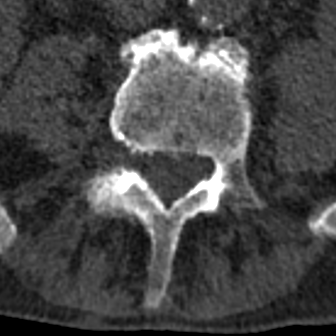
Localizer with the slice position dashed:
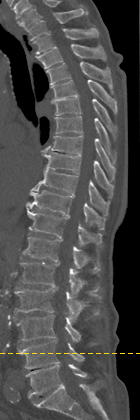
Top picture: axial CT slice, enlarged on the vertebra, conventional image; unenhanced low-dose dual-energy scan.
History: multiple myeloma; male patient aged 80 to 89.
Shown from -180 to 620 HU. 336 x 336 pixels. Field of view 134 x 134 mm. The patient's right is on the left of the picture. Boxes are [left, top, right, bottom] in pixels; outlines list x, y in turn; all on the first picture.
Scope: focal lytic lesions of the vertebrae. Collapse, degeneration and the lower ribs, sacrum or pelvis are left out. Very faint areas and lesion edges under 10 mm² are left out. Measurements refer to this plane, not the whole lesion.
The slice cuts parts of L4 and L5.
L4 lies at [100, 30, 262, 304].
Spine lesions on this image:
No lytic lesion is recorded on this cut.